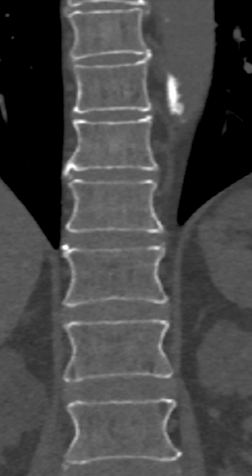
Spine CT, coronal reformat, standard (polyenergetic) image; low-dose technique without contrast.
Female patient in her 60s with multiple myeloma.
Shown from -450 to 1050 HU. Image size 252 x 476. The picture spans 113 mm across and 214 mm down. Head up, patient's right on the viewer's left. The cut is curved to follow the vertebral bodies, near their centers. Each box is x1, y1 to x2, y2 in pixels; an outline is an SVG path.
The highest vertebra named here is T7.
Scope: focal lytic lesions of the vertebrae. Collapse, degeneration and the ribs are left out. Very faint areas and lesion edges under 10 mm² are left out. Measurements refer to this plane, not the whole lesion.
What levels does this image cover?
Levels shown: T7 to L2.
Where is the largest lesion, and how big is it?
8 x 4 mm lytic lesion, at x1=130 y1=88 x2=139 y2=103.
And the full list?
- 8 x 4 mm lytic lesion, at x1=130 y1=88 x2=139 y2=103.
- 5 x 3 mm lytic lesion, at x1=159 y1=403 x2=166 y2=413.